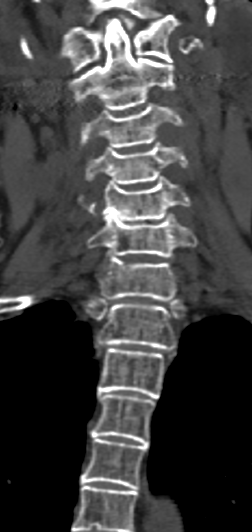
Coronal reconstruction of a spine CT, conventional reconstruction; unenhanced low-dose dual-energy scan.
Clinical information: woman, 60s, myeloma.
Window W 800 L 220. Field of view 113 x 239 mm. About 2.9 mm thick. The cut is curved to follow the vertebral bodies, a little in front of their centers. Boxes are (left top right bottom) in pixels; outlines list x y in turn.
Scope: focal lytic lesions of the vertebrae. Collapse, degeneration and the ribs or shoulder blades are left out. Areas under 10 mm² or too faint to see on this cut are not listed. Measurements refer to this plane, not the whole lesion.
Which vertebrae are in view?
The image shows C1 to T5.
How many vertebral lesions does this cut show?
Eleven osteolytic lesions.
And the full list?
- 11 x 8 mm osteolytic lesion, at (109 71 132 89).
- 8 x 2 mm osteolytic lesion, at (106 122 122 126).
- 6 x 4 mm osteolytic lesion, at (140 114 150 124).
- 8 x 5 mm osteolytic lesion, at (118 232 129 250).
- 7 x 4 mm osteolytic lesion, at (105 328 120 336).
- 8 x 5 mm osteolytic lesion, at (159 328 171 345).
- 5 x 3 mm osteolytic lesion, at (106 375 113 384).
- 5 x 4 mm osteolytic lesion, in 2 parts (size of the first), (127 359 136 367) and (127 372 133 383).
- 14 x 4 mm osteolytic lesion, at (147 360 158 389).
- 9 x 3 mm osteolytic lesion, at (119 457 126 475).
- 8 x 6 mm osteolytic lesion, at (84 509 100 521).